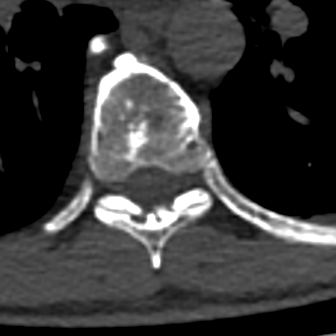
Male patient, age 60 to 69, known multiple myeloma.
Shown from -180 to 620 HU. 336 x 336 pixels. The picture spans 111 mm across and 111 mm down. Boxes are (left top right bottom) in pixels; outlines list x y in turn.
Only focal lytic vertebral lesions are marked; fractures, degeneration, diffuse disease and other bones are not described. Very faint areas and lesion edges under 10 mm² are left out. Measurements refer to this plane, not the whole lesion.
Transverse CT image centered on the spine, standard (polyenergetic) image; unenhanced low-dose dual-energy scan.
The slice lies in the thoracic spine.
Lesions:
- Osteolytic lesion, 7 mm, at (145 111 162 128).